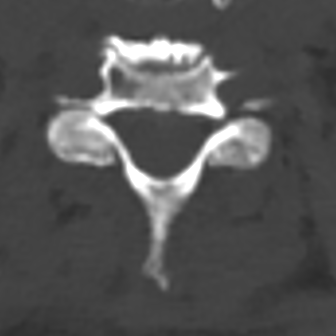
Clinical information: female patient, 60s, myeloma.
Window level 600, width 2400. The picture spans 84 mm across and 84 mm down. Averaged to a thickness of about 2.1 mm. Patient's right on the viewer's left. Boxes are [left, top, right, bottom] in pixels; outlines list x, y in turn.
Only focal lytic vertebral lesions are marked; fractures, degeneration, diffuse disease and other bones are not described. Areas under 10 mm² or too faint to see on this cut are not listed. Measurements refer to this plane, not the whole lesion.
Axial CT slice, enlarged on the vertebra, 40 keV virtual monoenergetic image; non-contrast, dual-layer spectral CT.
The slice lies in the cervical spine.
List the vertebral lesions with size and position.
Focal lytic lesion, 9 x 5 mm, at [111, 68, 136, 98].
Total: one focal lytic lesion.